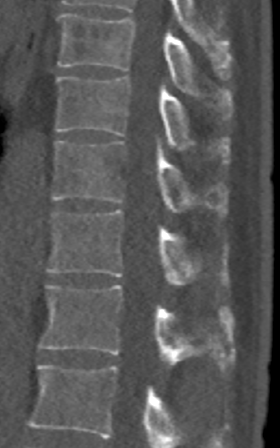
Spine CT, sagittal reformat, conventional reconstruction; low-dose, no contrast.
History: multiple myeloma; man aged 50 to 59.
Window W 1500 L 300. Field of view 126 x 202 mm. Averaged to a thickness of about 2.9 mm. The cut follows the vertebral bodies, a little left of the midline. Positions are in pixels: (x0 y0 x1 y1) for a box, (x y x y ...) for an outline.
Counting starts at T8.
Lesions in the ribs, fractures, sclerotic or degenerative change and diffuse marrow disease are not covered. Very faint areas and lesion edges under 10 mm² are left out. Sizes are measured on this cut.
The image shows T8 to L2.
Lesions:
| Finding | Size | Location |
|---|---|---|
| lytic lesion | 0.7 x 0.6 cm | (72 24 85 38) |
| lytic lesion | 0.8 x 0.5 cm | (74 41 85 58) |
| lytic lesion | 0.6 x 0.3 cm | (91 26 98 37) |
| lytic lesion | 0.8 x 0.7 cm | (62 97 77 112) |
| lytic lesion | 1.2 x 1.0 cm | (58 157 80 180) |